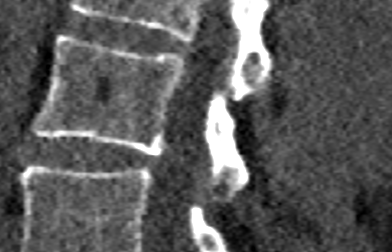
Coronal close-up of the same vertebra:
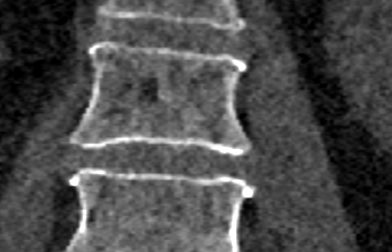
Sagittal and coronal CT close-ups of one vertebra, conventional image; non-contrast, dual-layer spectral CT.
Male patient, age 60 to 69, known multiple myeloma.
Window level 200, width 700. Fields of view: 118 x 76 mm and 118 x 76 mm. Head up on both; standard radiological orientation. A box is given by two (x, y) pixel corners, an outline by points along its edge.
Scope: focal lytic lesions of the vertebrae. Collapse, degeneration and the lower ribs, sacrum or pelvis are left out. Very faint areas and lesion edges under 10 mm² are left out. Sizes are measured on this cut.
The pictures show the lumbar spine.
The pictures are centered on L2. Neighbors in view: L1 and L3.
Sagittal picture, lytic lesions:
Osteolytic lesion, 8 x 5 mm, outline (100, 77) (106, 77) (111, 84) (111, 96) (104, 103) (96, 100) (96, 86).
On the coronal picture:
9 x 6 mm osteolytic lesion, outline (140, 78) (157, 80) (155, 103) (149, 104) (139, 98).
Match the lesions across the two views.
The lesion at (96, 77)-(111, 103) (sagittal) is the one at (138, 78)-(157, 104) (coronal): 5 mm front to back, 6 mm side to side, 8 mm tall.